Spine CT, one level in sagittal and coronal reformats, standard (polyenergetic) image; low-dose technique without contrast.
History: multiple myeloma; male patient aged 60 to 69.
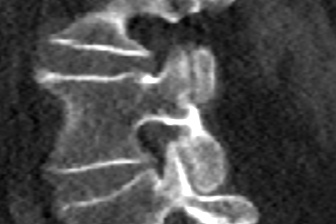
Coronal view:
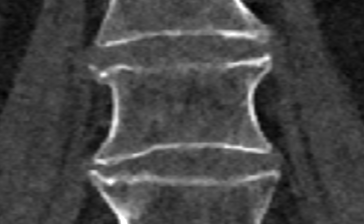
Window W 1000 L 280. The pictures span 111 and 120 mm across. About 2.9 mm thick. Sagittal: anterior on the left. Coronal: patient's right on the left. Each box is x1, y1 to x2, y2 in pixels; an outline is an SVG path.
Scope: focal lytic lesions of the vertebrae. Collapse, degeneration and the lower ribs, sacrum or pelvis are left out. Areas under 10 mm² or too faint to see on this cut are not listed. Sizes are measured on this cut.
The pictures show the lumbar spine.
Centered on L4. Neighbors in view: L3 and L5.
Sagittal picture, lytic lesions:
No lytic lesion is recorded on this cut.
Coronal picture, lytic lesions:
No focal lytic lesion is marked on this image.